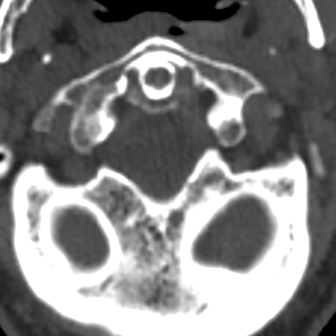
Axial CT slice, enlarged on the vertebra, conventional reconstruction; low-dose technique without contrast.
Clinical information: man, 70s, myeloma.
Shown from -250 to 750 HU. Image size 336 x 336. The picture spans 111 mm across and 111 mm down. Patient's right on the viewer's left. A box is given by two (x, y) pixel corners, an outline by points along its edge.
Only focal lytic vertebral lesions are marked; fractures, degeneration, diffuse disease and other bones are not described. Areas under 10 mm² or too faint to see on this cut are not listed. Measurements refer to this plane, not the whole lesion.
Levels in the slice: C1 and C2.
Vertebra: (34, 37)-(280, 152).
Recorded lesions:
6 x 4 mm focal osteolytic lesion, at (149, 70)-(168, 83).
Total: one focal osteolytic lesion.